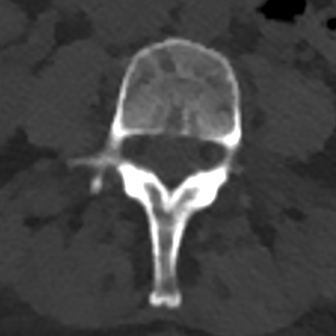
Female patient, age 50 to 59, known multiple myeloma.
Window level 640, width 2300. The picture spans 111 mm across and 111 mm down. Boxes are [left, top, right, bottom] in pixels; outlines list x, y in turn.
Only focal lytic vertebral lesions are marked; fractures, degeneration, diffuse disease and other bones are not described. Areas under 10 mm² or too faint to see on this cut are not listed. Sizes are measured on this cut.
Transverse CT image centered on the spine, 40 keV virtual monoenergetic image; unenhanced low-dose dual-energy scan.
Region: lumbar spine.
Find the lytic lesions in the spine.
- Focal osteolytic lesion, 9 x 4 mm, at [158, 49, 175, 71].